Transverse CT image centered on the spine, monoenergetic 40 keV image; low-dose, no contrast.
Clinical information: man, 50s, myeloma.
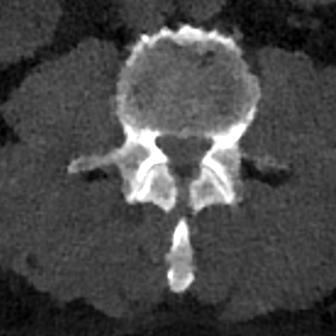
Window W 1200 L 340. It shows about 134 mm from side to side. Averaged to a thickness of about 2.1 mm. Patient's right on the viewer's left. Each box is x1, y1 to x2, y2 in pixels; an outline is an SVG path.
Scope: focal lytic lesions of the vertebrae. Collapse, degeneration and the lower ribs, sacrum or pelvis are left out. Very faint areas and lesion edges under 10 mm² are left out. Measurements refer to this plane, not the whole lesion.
Lumbar spine.
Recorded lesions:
[{"label": "focal lytic lesion", "size": "0.6 x 0.3 cm", "location": "x1=202 y1=51 x2=215 y2=64"}]